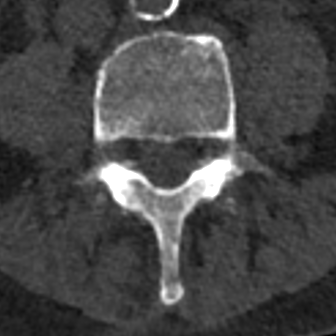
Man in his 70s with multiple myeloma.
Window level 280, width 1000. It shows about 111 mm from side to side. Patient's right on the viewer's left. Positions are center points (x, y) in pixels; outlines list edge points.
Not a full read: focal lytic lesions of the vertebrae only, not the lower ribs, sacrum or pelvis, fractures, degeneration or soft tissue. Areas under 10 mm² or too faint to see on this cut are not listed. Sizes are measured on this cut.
Spine CT, axial close-up, standard (polyenergetic) image; non-contrast, dual-layer spectral CT.
Region: lumbar spine.
Level: L4.
Lesions:
No lytic lesion was outlined on this cut.